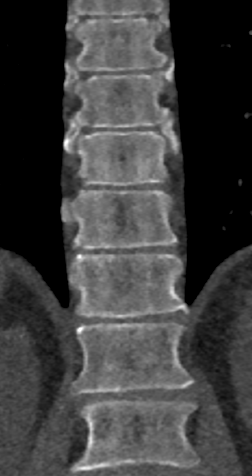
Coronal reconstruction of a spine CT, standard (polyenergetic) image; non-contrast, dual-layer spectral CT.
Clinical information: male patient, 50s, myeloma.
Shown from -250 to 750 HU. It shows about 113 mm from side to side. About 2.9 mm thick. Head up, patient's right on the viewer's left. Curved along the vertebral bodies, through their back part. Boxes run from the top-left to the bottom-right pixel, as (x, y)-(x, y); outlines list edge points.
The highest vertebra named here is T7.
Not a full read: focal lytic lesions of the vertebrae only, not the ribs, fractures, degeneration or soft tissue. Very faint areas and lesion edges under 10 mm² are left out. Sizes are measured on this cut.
Vertebrae in view: T7 to L2.
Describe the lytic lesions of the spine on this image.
No focal lytic lesion is marked on this image.